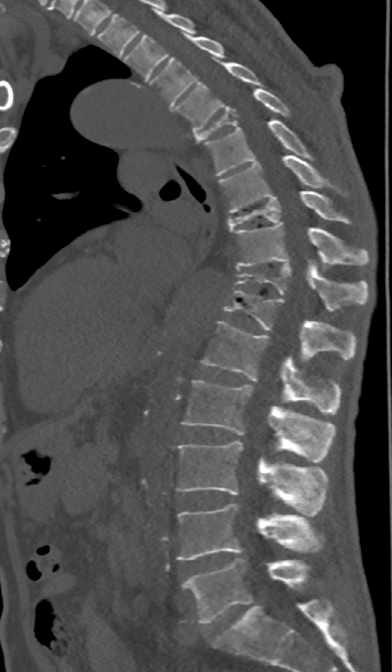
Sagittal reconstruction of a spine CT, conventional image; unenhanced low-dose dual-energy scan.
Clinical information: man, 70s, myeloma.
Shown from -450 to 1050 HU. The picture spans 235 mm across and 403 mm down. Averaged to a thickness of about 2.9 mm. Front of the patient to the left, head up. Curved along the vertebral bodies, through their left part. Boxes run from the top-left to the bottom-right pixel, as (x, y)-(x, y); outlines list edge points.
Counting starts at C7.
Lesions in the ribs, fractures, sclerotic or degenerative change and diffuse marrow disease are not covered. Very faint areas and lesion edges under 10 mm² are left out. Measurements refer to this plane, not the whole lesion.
Levels shown: C7 to L5.
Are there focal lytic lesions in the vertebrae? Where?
Osteolytic lesion, 5 by 4 mm, at (165, 75)-(171, 82). Osteolytic lesion, 8 by 6 mm, at (230, 345)-(242, 354).
Summary: two osteolytic lesions. Largest: 8 by 6 mm.